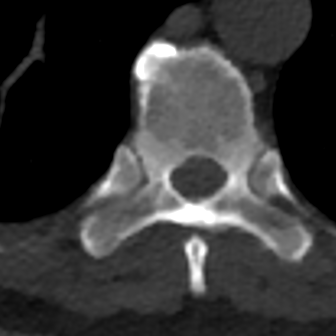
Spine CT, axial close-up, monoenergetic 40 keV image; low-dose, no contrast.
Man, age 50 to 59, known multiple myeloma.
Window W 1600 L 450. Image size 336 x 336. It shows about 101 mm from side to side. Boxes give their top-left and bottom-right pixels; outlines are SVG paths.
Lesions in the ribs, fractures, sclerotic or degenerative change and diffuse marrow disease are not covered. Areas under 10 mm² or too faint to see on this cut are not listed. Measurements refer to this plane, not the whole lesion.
Region: thoracic spine.
Recorded lesions:
No focal lytic lesion is marked on this image.